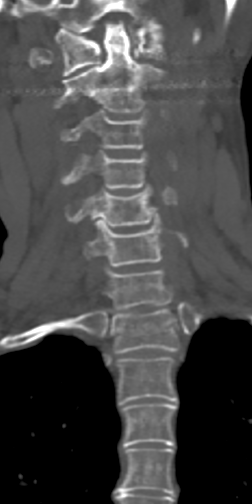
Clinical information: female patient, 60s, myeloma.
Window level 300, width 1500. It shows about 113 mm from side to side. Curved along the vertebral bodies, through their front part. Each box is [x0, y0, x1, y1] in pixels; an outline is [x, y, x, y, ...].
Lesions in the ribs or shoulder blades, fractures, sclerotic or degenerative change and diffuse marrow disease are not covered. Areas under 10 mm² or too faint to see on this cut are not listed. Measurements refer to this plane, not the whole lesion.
Coronal reconstruction of a spine CT, conventional image; low-dose technique without contrast.
Vertebrae in view: C1 to T5.
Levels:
C1: [28, 21, 161, 75]
C2: [56, 22, 159, 112]
C3: [60, 111, 145, 149]
C4: [63, 152, 146, 189]
C5: [68, 188, 177, 227]
C6: [84, 220, 187, 265]
C7: [105, 271, 172, 309]
T1: [110, 309, 179, 353]
T2: [117, 356, 176, 403]
T3: [123, 404, 174, 445]
T4: [117, 449, 172, 492]
T5: [117, 494, 172, 503]
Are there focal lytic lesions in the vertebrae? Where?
- 5 x 4 mm focal osteolytic lesion, at [121, 72, 129, 83].
- 7 x 3 mm focal osteolytic lesion, at [100, 121, 114, 130].
- 10 x 7 mm focal osteolytic lesion, at [124, 203, 140, 220].
- 7 x 5 mm focal osteolytic lesion, at [126, 365, 136, 376].
- 6 x 3 mm focal osteolytic lesion, at [160, 476, 167, 487].